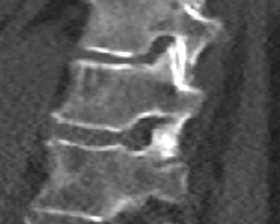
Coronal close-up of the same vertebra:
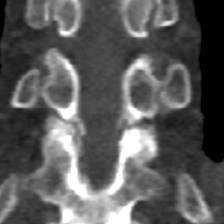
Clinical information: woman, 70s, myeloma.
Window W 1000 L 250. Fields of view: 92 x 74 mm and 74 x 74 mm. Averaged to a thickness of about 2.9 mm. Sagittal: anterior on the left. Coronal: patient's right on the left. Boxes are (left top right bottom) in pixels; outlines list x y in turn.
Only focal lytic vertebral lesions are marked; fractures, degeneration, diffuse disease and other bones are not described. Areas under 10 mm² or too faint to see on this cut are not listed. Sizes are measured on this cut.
Spine CT, one level in sagittal and coronal reformats, standard (polyenergetic) image; non-contrast, dual-layer spectral CT.
Region: thoracic spine.
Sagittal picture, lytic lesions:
- 4 by 3 mm focal osteolytic lesion, at (96 70 107 82).
- 10 by 7 mm focal osteolytic lesion, at (155 82 178 108); mean about 60 HU.
- 7 by 4 mm focal osteolytic lesion, at (72 147 85 168).
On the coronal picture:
- 9 by 7 mm focal osteolytic lesion, at (131 81 153 105); mean about 40 HU.
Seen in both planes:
Sagittal (155 82 178 108) matches coronal (131 81 153 105); AP 8 mm, transverse 7 mm, craniocaudal 9 mm.